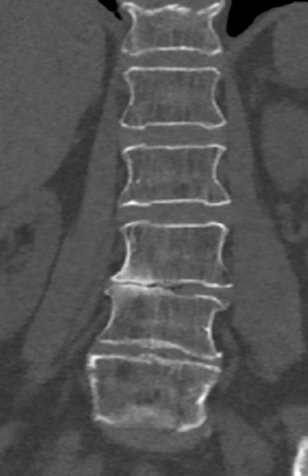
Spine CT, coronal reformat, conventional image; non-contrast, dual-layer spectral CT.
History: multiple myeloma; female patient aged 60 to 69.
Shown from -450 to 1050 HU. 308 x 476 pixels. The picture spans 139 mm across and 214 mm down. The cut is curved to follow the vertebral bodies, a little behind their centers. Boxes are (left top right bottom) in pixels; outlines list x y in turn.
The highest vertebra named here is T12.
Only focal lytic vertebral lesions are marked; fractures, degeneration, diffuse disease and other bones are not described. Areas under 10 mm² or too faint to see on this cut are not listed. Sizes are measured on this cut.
The image shows T12 to L5.
Levels:
T12: (121 2 224 55)
L1: (121 67 226 128)
L2: (119 144 230 206)
L3: (112 221 231 286)
L4: (99 285 222 358)
L5: (88 355 220 431)
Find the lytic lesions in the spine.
0.6 x 0.4 cm lytic lesion, at (124 112 133 123). Lytic lesion, 0.8 x 0.4 cm, in 2 parts (size of the first), (155 104 165 120) and (134 93 144 103). 1.2 x 0.4 cm lytic lesion, at (132 157 140 182). 0.6 x 0.6 cm lytic lesion, at (175 184 187 197). 0.7 x 0.4 cm lytic lesion, at (134 227 142 242). Lytic lesion, 0.7 x 0.5 cm, at (171 237 184 248). 0.7 x 0.4 cm lytic lesion, at (199 265 207 279). Lytic lesion, 0.6 x 0.4 cm, at (221 272 230 282). 1.0 x 0.7 cm lytic lesion, in 2 parts (size of the first), (160 300 178 318) and (132 298 144 308). Lytic lesion, 1.0 x 0.7 cm, at (116 362 135 380). Lytic lesion, 0.8 x 0.4 cm, at (145 390 159 403). 1.4 x 1.0 cm lytic lesion, at (171 366 194 395).
Summary: twelve lytic lesions. Largest: 1.4 x 1.0 cm.